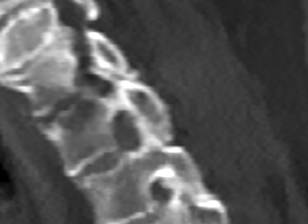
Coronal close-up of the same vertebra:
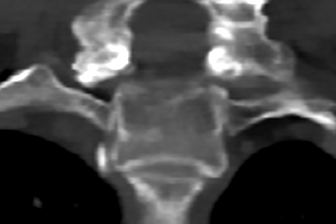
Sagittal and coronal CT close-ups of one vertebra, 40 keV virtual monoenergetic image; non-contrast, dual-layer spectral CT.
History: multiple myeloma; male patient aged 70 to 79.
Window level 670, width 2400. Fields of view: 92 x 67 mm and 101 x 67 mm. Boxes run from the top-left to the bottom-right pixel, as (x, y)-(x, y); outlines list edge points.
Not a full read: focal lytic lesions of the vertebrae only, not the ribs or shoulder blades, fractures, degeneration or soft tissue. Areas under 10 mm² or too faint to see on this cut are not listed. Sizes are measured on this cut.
The pictures show the cervical and thoracic spine.
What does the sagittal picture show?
12 x 8 mm osteolytic lesion, outline (83, 100) (90, 101) (93, 105) (92, 111) (82, 121) (83, 132) (66, 131) (58, 120) (64, 116) (72, 116). 5 x 3 mm osteolytic lesion, at (78, 147)-(93, 157).
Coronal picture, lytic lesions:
10 x 6 mm osteolytic lesion, at (195, 104)-(214, 135).
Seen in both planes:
Sagittal (58, 100)-(93, 133) matches coronal (195, 104)-(214, 135); AP 11 mm, transverse 6 mm, craniocaudal 10 mm.